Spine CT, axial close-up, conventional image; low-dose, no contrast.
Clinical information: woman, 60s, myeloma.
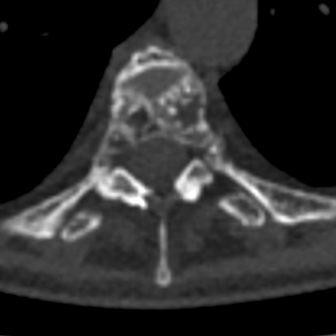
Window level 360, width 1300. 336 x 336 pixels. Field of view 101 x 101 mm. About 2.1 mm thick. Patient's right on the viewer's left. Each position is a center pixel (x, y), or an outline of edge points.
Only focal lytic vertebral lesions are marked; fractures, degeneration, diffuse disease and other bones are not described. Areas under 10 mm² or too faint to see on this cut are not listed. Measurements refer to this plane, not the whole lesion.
Region: thoracic spine.
Recorded lesions:
Focal lytic lesion, 7 x 6 mm, at center (118, 148).
Focal lytic lesion, 6 x 5 mm, at center (137, 118).
Focal lytic lesion, 10 x 7 mm, at center (186, 111).